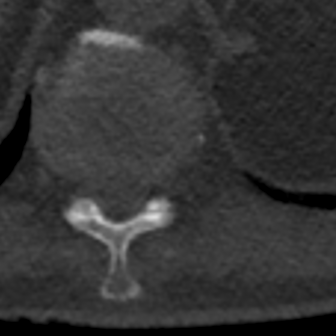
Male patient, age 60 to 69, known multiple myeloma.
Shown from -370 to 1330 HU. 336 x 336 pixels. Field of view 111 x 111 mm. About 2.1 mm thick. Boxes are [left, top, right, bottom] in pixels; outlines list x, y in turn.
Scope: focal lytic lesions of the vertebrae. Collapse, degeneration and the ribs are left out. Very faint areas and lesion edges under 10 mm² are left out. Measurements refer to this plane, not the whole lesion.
Axial CT of the spine, zoomed in, conventional reconstruction; low-dose, no contrast.
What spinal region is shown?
Thoracic spine.
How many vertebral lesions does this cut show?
No lytic lesion is recorded on this cut.